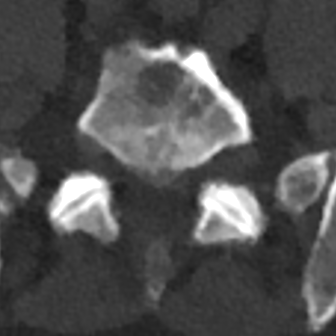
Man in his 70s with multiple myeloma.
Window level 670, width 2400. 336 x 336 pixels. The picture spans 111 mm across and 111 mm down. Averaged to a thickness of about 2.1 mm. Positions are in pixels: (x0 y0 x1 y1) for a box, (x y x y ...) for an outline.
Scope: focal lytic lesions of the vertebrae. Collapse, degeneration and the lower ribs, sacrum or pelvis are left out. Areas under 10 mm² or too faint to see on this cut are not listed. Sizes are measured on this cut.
Transverse CT image centered on the spine, 40 keV virtual monoenergetic image; low-dose, no contrast.
Lumbar spine.
The vertebra's cross-section is at (59 43 251 296).
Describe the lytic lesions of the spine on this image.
| Finding | Size | Location |
|---|---|---|
| osteolytic lesion | 17 x 13 mm | (136 64 182 104) |
| osteolytic lesion | 11 x 7 mm | (186 87 212 116) |